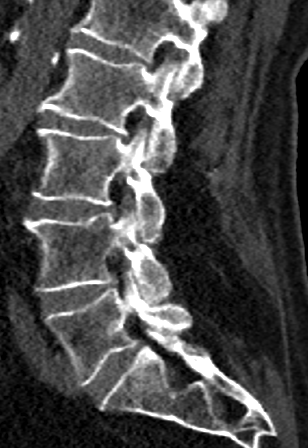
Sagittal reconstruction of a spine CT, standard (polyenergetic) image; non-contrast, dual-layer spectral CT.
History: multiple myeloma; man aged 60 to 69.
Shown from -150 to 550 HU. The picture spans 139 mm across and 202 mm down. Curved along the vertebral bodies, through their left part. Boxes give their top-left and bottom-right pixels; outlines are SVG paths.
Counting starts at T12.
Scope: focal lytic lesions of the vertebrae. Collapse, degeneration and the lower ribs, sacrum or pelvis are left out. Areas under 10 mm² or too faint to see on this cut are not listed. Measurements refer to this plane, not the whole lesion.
Vertebrae in view: T12 to L5.
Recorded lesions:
- Focal osteolytic lesion, partly visible, outline M107 0H161L167 4V7L160 14L158 22L148 24L144 35L137 31L132 37L130 31H124L119 27V24L124 22L123 20L117 19L111 25L108 24Z; mean about 40 HU.